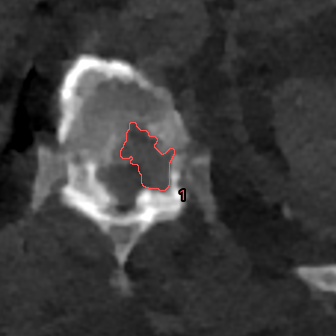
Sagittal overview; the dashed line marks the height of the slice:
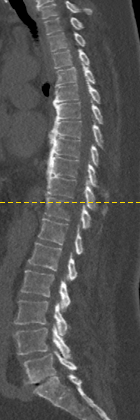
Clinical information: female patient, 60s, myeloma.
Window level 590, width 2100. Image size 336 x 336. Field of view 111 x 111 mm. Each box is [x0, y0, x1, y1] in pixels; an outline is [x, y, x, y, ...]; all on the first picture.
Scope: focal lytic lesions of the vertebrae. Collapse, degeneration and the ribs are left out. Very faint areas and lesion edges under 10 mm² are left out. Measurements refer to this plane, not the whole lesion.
Top picture: transverse CT image centered on the spine, 40 keV virtual monoenergetic image; non-contrast, dual-layer spectral CT.
Levels in the slice: T10 and T11.
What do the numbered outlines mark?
1. 24 x 15 mm focal osteolytic lesion, outline [131, 123, 134, 123, 140, 131, 145, 131, 149, 137, 156, 139, 153, 147, 161, 155, 170, 149, 173, 150, 168, 162, 168, 184, 164, 189, 144, 185, 139, 165, 131, 162, 133, 157, 121, 155].